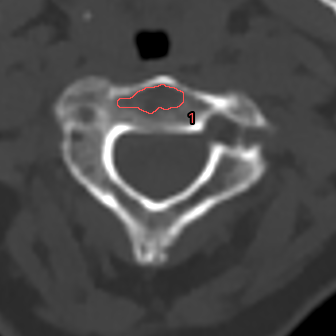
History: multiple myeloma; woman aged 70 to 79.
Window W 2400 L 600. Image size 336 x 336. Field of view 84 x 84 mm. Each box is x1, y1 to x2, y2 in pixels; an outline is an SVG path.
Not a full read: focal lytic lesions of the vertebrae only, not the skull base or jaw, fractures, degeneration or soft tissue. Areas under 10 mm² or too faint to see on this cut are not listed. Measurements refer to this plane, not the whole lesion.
Transverse CT image centered on the spine, 40 keV virtual monoenergetic image; unenhanced low-dose dual-energy scan.
This is C2.
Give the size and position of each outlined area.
1. Focal lytic lesion, 1.6 x 0.6 cm, at x1=118 y1=85 x2=182 y2=112.